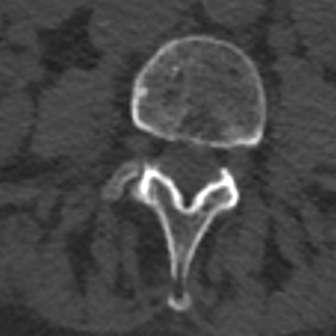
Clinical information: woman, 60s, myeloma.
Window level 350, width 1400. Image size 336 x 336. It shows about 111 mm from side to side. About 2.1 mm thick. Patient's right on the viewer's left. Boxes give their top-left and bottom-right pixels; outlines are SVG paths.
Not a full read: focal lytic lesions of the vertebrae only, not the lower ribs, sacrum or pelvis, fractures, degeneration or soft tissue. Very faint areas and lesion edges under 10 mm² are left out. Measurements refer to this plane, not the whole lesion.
Axial CT slice, enlarged on the vertebra, conventional reconstruction; low-dose technique without contrast.
The slice lies in the lumbar spine.
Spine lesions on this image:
| Finding | Size | Location |
|---|---|---|
| focal osteolytic lesion | 7 x 5 mm | x1=171 y1=277 x2=185 y2=297 |
| focal osteolytic lesion | 15 x 10 mm | x1=177 y1=110 x2=222 y2=140 |